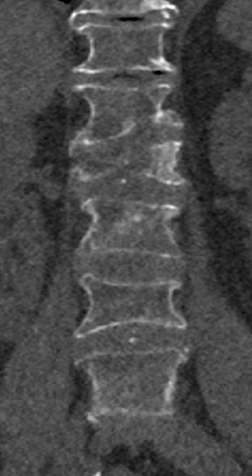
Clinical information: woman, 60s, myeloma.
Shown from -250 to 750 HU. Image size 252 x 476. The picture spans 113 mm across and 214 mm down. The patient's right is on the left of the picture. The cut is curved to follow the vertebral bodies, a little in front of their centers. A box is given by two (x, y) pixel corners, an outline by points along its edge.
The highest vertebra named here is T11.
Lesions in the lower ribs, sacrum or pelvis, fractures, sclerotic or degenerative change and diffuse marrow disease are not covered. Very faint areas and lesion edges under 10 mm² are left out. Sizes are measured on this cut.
Coronal reconstruction of a spine CT, conventional reconstruction; non-contrast, dual-layer spectral CT.
Vertebrae in view: T11 to L5.
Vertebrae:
T11: (71, 0)-(176, 17)
T12: (73, 23)-(174, 73)
L1: (73, 84)-(182, 145)
L2: (71, 141)-(184, 184)
L3: (80, 198)-(179, 256)
L4: (75, 275)-(185, 336)
L5: (75, 349)-(185, 416)
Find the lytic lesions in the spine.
[{"label": "osteolytic lesion", "size": "14 x 10 mm", "location": "(92, 115)-(121, 138)"},
{"label": "osteolytic lesion", "size": "12 x 11 mm", "location": "(96, 201)-(121, 225)"}]